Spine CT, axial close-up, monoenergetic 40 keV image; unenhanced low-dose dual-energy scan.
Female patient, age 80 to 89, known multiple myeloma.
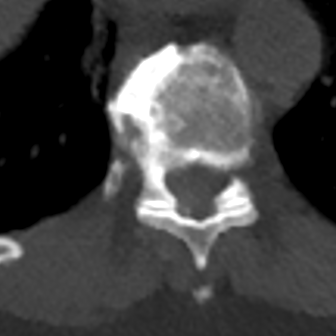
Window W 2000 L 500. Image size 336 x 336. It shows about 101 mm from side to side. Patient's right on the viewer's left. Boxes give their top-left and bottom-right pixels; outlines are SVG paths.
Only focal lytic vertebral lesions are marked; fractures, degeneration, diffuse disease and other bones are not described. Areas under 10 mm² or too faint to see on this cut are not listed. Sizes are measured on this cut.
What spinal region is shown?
The slice lies in the thoracic spine.
Levels in the slice: T10 and T11.
The vertebra's cross-section is at x1=109 y1=42 x2=251 y2=209.
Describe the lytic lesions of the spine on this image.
No focal lytic lesion is marked on this image.